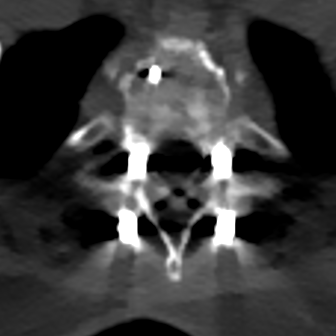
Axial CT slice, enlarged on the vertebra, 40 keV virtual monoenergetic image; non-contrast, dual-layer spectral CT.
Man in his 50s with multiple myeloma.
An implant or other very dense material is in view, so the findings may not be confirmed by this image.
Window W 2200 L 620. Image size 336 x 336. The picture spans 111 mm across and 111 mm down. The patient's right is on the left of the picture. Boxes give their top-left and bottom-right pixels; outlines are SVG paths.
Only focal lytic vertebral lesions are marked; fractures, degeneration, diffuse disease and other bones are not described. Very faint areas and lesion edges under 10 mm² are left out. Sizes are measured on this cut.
Region: thoracic spine.
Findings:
Lytic lesion, 5 x 3 mm, at x1=134 y1=81 x2=142 y2=93.
Lytic lesion, 4 x 3 mm, at x1=205 y1=78 x2=216 y2=88.